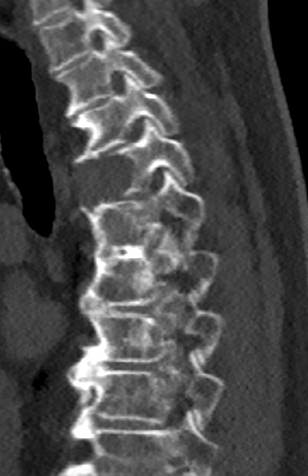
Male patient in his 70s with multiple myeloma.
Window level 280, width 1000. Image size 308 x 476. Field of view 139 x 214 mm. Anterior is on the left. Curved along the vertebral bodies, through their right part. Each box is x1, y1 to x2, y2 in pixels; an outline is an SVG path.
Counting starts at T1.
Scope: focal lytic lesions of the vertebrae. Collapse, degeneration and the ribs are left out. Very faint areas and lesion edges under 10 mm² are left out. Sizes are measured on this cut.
Sagittal reconstruction of a spine CT, virtual monoenergetic reconstruction at 80 keV; low-dose technique without contrast.
Levels shown: T1 to T10.
Recorded lesions:
Focal osteolytic lesion, 14 mm, at x1=64 y1=22 x2=82 y2=50.
Focal osteolytic lesion, 9 mm, at x1=101 y1=125 x2=118 y2=141.
Focal osteolytic lesion, 28 mm, outline M114 156L129 158L134 164L130 185L120 195L83 196L81 191L85 181L80 165L85 161Z.
Focal osteolytic lesion, 16 mm, outline M109 277L113 278V285L118 293L131 288L134 291V295L132 297L119 298L116 294L112 299L106 298L100 293L99 286Z.
Focal osteolytic lesion, 11 mm, at x1=127 y1=376 x2=150 y2=393.
Focal osteolytic lesion, 11 mm, at x1=99 y1=434 x2=121 y2=453.
Focal osteolytic lesion, 12 mm, at x1=133 y1=436 x2=156 y2=451.